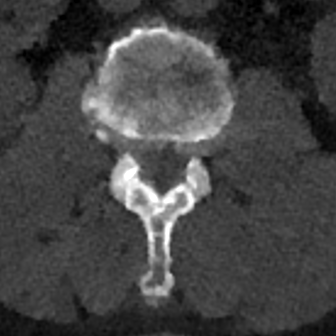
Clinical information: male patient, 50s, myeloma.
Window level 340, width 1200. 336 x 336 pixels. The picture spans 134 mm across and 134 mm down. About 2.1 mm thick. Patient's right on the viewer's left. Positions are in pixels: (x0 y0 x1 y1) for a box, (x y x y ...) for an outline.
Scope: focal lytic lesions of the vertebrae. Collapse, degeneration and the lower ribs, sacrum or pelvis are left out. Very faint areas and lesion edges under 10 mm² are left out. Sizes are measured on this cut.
Axial CT slice, enlarged on the vertebra, virtual monoenergetic reconstruction at 40 keV; low-dose technique without contrast.
Region: lumbar spine.
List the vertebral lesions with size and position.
| Label | Size on this cut | Position |
|---|---|---|
| lytic lesion | 9 x 5 mm | (148 266 161 285) |